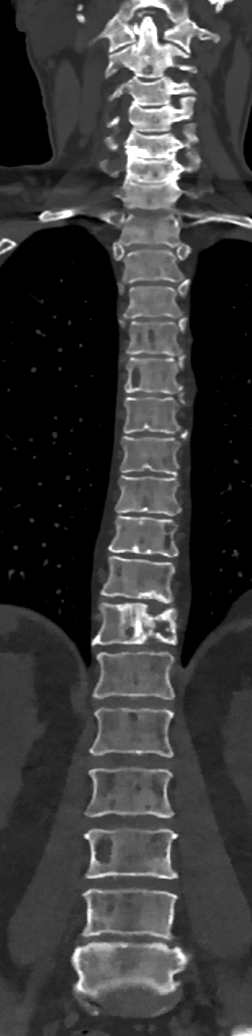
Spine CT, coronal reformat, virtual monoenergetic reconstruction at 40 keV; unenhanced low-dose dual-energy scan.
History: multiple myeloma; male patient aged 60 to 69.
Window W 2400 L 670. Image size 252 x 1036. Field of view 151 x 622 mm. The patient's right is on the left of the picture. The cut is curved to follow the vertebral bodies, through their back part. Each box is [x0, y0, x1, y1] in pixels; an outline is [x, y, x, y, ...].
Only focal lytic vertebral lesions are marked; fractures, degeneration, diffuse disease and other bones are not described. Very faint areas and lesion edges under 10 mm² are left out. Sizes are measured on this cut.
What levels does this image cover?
Vertebrae in view: C1 to L5.
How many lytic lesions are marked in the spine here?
Twelve focal lytic lesions.
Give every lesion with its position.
Focal lytic lesion, 9 mm, at [147, 329, 155, 342].
Focal lytic lesion, 12 mm, at [131, 367, 140, 386].
Focal lytic lesion, 8 mm, at [162, 456, 171, 466].
Focal lytic lesion, 9 mm, seen as 2 separate areas, of which the first was measured, [164, 535, 171, 548] and [165, 524, 174, 531].
Focal lytic lesion, 10 mm, seen as 2 separate areas, of which the first was measured, [155, 622, 170, 636] and [125, 627, 132, 635].
Focal lytic lesion, 6 mm, at [129, 713, 137, 720].
Focal lytic lesion, 6 mm, at [157, 729, 162, 738].
Focal lytic lesion, 6 mm, at [110, 800, 115, 809].
Focal lytic lesion, 15 mm, outline [100, 839, 110, 840, 111, 843, 109, 847, 109, 861, 99, 860, 96, 856, 97, 852, 95, 849].
Focal lytic lesion, 9 mm, at [149, 834, 161, 844].
Focal lytic lesion, 12 mm, at [105, 894, 115, 913].
Focal lytic lesion, 6 mm, at [124, 902, 133, 907].